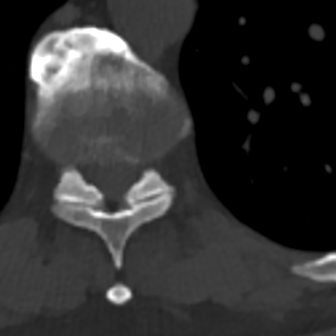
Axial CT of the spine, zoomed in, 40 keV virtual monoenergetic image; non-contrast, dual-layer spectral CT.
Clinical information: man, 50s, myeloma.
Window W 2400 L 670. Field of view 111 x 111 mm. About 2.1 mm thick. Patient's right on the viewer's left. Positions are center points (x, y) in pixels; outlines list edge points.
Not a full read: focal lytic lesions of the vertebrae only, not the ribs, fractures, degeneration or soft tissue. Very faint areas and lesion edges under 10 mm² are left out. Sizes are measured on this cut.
Region: thoracic spine.
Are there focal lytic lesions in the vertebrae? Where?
No lytic lesion was outlined on this cut.